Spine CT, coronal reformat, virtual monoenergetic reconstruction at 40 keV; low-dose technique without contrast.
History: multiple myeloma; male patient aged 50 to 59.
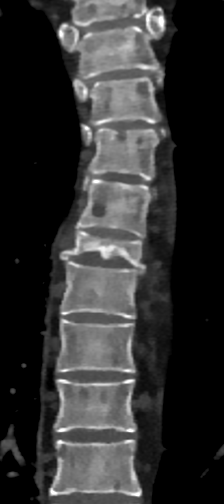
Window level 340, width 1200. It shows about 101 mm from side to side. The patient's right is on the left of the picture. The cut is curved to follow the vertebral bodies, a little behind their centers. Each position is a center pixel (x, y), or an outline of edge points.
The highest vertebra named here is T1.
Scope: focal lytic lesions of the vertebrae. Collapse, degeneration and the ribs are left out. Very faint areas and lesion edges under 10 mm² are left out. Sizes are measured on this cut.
Vertebrae in view: T1 to T10.
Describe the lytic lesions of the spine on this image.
15 x 5 mm lytic lesion, at center (143, 48).
11 x 6 mm lytic lesion, at center (99, 109).
7 x 4 mm lytic lesion, at center (142, 89).
4 x 4 mm lytic lesion, at center (121, 135).
8 x 7 mm lytic lesion, at center (99, 208).
6 x 4 mm lytic lesion, at center (72, 339).
6 x 4 mm lytic lesion, at center (84, 392).
6 x 5 mm lytic lesion, at center (122, 389).